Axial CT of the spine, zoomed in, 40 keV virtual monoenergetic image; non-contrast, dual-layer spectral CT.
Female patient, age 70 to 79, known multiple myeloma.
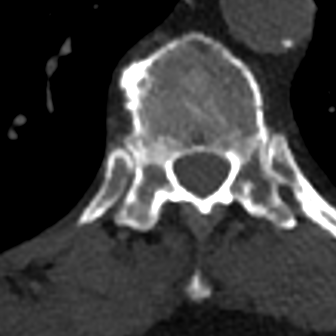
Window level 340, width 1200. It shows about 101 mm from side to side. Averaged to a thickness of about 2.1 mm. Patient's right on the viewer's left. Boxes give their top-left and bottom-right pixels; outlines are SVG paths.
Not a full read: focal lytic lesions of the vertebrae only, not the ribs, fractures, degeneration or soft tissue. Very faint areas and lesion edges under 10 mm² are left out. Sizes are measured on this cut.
The slice lies in the thoracic spine.
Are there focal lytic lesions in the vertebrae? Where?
Lytic lesion, 15 by 11 mm, outline M253 155L259 160V175L268 181V193L263 204L254 203V186L248 179L239 182V191L232 190L238 172Z.
Total: one lytic lesion.